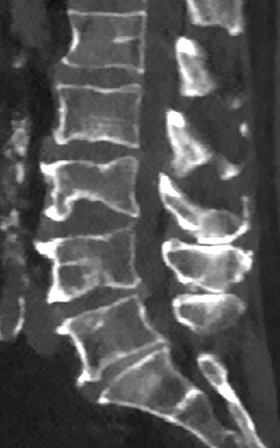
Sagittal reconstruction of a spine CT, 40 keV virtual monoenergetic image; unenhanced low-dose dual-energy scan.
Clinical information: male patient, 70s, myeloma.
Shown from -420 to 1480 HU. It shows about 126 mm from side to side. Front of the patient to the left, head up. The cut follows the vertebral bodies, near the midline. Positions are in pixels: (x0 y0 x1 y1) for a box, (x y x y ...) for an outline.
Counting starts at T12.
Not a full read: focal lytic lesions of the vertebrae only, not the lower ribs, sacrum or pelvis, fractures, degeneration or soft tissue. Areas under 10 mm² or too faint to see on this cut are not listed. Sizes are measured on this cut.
Vertebrae in view: T12 to L5.
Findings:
10 x 6 mm focal lytic lesion, at (66 93 80 114). 12 x 10 mm focal lytic lesion, at (59 266 82 287). Focal lytic lesion, 14 x 7 mm, at (83 338 99 365).
Summary: three focal lytic lesions.